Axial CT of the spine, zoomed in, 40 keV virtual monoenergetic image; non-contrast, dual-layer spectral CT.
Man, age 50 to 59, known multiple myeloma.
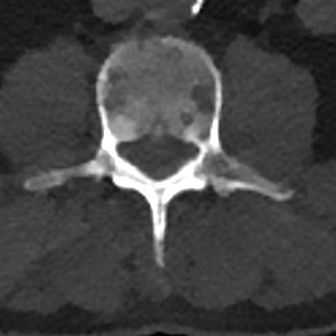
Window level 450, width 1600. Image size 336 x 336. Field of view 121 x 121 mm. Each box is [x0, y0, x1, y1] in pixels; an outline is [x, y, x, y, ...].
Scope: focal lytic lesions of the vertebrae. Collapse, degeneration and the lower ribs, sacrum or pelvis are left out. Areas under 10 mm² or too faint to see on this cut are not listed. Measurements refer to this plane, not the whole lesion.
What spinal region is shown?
The slice lies in the lumbar spine.
The vertebra's cross-section is at [26, 36, 291, 263].
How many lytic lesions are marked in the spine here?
Two lytic lesions.
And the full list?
- 4 by 3 mm lytic lesion, at [110, 74, 120, 83].
- 12 by 8 mm lytic lesion, in 2 parts (size of the first), [191, 83, 212, 113] and [180, 112, 193, 124].